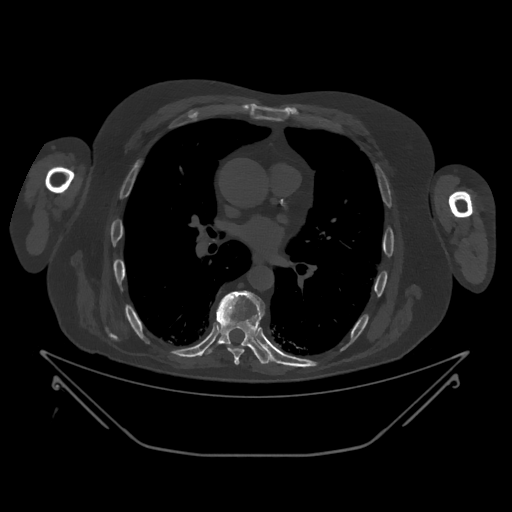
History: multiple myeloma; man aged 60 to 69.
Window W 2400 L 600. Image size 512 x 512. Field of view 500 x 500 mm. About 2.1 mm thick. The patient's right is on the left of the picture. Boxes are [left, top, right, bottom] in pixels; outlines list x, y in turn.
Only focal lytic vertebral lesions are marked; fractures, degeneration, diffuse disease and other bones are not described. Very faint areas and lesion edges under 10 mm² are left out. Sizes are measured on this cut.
Axial CT slice of the trunk, 40 keV virtual monoenergetic image; unenhanced low-dose dual-energy scan.
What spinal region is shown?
Region: thoracic spine.
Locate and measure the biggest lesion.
- 24 x 21 mm osteolytic lesion, outline [243, 296, 244, 299, 242, 302, 243, 303, 246, 299, 248, 299, 255, 305, 257, 314, 252, 314, 249, 318, 240, 320, 238, 319, 236, 314, 234, 317, 234, 314, 238, 313].